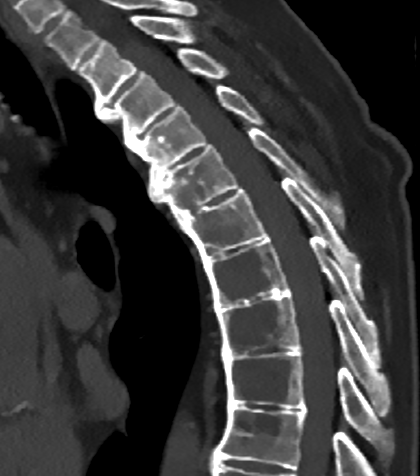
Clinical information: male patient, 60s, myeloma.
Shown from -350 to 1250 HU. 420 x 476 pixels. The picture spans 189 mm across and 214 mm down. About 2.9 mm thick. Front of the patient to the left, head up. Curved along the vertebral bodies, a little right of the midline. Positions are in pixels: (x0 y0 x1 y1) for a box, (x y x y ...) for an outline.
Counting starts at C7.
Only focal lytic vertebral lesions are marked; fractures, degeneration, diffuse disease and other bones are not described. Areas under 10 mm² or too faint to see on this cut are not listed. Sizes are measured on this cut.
Sagittal reconstruction of a spine CT, 40 keV virtual monoenergetic image; low-dose technique without contrast.
Vertebrae in view: C7 to T11.
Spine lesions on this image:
| Label | Size on this cut | Position |
|---|---|---|
| lytic lesion | 6 x 2 mm | (175 168 187 175) |
| lytic lesion | 27 x 21 mm | in 2 parts (size of the first), outline (266 301 272 301 276 306 276 324 281 330 276 345 259 344 243 347 241 344 232 343 229 338 229 319 234 310 250 308) and outline (249 249 254 249 259 254 261 262 259 268 270 283 252 295 229 299 216 281 214 266) |
| lytic lesion | 29 x 20 mm | outline (269 358 289 361 287 395 283 401 245 399 236 391 232 379 234 361) |
| lytic lesion | 14 x 10 mm | (254 414 281 435) |